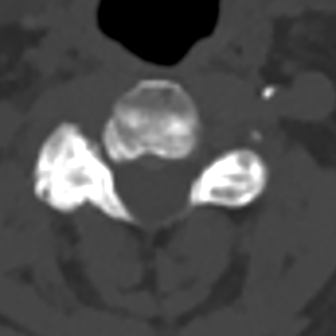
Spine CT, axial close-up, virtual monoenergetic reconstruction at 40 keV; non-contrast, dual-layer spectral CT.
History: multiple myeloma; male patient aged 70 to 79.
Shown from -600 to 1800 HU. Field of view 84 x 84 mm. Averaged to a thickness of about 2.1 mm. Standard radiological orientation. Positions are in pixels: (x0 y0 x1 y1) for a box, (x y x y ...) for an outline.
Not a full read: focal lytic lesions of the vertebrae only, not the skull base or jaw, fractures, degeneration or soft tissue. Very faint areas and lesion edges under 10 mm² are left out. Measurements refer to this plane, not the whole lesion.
Cervical spine.
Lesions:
No lytic lesion was outlined on this cut.